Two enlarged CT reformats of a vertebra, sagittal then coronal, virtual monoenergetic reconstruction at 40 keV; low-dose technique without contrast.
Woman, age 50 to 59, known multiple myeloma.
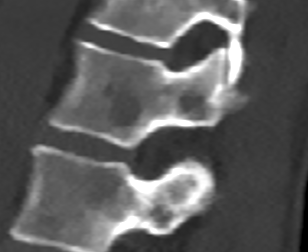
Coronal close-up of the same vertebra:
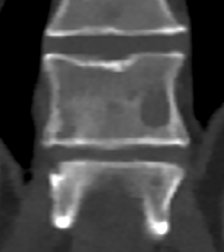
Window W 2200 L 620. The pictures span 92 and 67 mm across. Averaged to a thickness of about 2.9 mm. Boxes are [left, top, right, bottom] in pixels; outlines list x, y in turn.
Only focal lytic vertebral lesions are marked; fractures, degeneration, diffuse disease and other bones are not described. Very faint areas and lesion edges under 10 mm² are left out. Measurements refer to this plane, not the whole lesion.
Thoracic and lumbar spine.
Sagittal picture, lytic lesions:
Osteolytic lesion, 1.4 x 1.0 cm, at [104, 85, 139, 125].
Osteolytic lesion, 0.8 x 0.5 cm, at [178, 96, 202, 111].
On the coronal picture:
- Osteolytic lesion, partly visible, at [105, 0, 120, 18].
- Osteolytic lesion, 0.6 x 0.3 cm, at [57, 126, 76, 137].
- Osteolytic lesion, 1.2 x 0.8 cm, at [141, 90, 169, 126].
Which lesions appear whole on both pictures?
Sagittal [104, 85, 139, 125] matches coronal [141, 90, 169, 126]; AP 11 mm, transverse 8 mm, craniocaudal 12 mm.